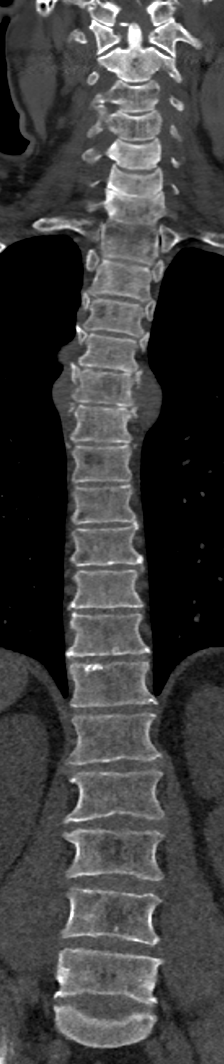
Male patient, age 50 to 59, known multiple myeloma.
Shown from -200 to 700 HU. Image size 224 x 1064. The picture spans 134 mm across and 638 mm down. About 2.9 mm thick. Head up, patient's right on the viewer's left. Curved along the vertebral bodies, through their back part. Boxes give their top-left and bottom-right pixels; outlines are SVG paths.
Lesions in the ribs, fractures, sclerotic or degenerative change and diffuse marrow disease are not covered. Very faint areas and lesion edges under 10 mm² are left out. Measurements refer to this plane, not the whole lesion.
Coronal CT reformat of the spine, standard (polyenergetic) image; low-dose, no contrast.
The image shows C1 to L5.
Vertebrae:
C1: x1=69 y1=18 x2=201 y2=56; C2: x1=87 y1=23 x2=181 y2=84; C3: x1=92 y1=80 x2=183 y2=112; C4: x1=87 y1=105 x2=180 y2=140; C5: x1=82 y1=138 x2=179 y2=169; C6: x1=87 y1=164 x2=178 y2=197; C7: x1=87 y1=189 x2=174 y2=225; T1: x1=101 y1=220 x2=157 y2=263; T2: x1=88 y1=260 x2=151 y2=301; T3: x1=83 y1=299 x2=142 y2=336; T4: x1=78 y1=334 x2=136 y2=371; T5: x1=72 y1=370 x2=131 y2=405; T6: x1=70 y1=405 x2=131 y2=442; T7: x1=72 y1=445 x2=131 y2=481; T8: x1=72 y1=486 x2=134 y2=523; T9: x1=71 y1=525 x2=142 y2=565; T10: x1=70 y1=570 x2=142 y2=606; T11: x1=66 y1=613 x2=149 y2=656; T12: x1=69 y1=662 x2=156 y2=706; L1: x1=66 y1=713 x2=160 y2=764; L2: x1=64 y1=771 x2=164 y2=822; L3: x1=63 y1=830 x2=163 y2=880; L4: x1=60 y1=887 x2=160 y2=944; L5: x1=56 y1=949 x2=162 y2=1003
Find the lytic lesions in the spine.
11 mm lytic lesion, at x1=114 y1=89 x2=132 y2=97. Lytic lesion, 5 mm, at x1=150 y1=89 x2=157 y2=94. Lytic lesion, 9 mm, at x1=130 y1=122 x2=136 y2=136. 8 mm lytic lesion, at x1=106 y1=227 x2=118 y2=234. Lytic lesion, 15 mm, at x1=130 y1=229 x2=154 y2=244. 5 mm lytic lesion, at x1=98 y1=273 x2=105 y2=278. 9 mm lytic lesion, at x1=96 y1=305 x2=105 y2=318. 14 mm lytic lesion, at x1=100 y1=375 x2=121 y2=394. 13 mm lytic lesion, at x1=85 y1=452 x2=103 y2=465. 7 mm lytic lesion, at x1=78 y1=552 x2=87 y2=562. 12 mm lytic lesion, at x1=79 y1=618 x2=99 y2=632. Lytic lesion, 13 mm, at x1=106 y1=910 x2=126 y2=928.
Total: twelve lytic lesions.